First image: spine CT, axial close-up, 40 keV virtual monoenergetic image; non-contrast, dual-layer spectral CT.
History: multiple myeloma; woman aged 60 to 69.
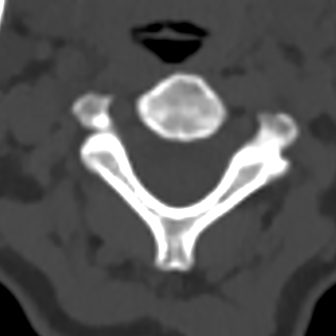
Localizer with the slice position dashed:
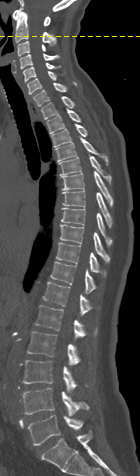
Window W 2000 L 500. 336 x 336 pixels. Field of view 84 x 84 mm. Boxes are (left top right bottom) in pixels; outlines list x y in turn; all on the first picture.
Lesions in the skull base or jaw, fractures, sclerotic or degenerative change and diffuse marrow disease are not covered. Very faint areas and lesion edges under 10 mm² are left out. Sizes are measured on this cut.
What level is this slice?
Level: C2.
C2 lies at (73 75 295 269).
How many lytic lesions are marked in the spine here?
No lytic lesion was outlined on this cut.